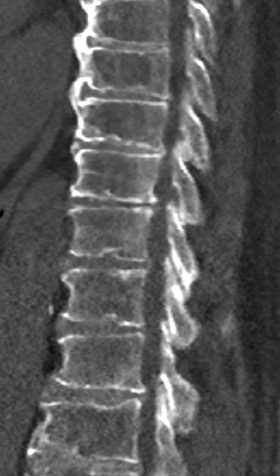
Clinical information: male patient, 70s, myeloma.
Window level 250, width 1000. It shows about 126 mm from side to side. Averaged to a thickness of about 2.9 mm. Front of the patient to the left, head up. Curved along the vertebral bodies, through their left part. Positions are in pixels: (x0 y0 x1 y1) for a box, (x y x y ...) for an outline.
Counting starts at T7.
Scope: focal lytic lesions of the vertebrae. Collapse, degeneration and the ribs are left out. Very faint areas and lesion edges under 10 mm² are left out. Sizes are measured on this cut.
Sagittal CT reformat of the spine, conventional reconstruction; low-dose technique without contrast.
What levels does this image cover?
The image shows T7 to L3.
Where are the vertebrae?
T7: (74 0 215 63)
T8: (73 39 213 115)
T9: (71 90 209 171)
T10: (71 142 202 223)
T11: (69 203 198 292)
T12: (61 258 198 347)
L1: (52 322 198 431)
L2: (27 390 185 475)
L3: (40 465 159 475)
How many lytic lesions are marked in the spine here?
One osteolytic lesion.
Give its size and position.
15 mm osteolytic lesion, in 3 parts (size of the first), (123 57 150 84), (93 53 113 70) and (102 74 110 80).